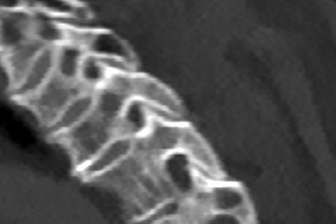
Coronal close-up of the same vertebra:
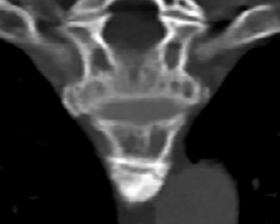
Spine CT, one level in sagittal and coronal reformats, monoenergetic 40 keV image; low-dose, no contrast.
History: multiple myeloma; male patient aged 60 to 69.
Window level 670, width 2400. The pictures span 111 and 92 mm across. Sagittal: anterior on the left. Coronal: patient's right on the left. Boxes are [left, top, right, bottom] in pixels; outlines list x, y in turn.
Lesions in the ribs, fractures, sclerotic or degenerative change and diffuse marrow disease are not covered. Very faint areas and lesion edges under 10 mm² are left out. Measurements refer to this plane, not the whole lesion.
The pictures show the thoracic spine.
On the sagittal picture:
- Lytic lesion, 9 x 5 mm, at [3, 20, 19, 44].
- Lytic lesion, 13 x 7 mm, outline [50, 82, 54, 82, 58, 89, 64, 91, 75, 89, 76, 91, 70, 93, 61, 104, 54, 101, 42, 104, 39, 100, 47, 92, 47, 85].
- Lytic lesion, 8 x 6 mm, seen as 2 separate areas, of which the first was measured, [97, 34, 120, 52] and [62, 51, 76, 71].
- Lytic lesion, 22 x 10 mm, outline [107, 92, 120, 96, 120, 103, 111, 122, 103, 129, 105, 140, 98, 143, 93, 151, 85, 150, 80, 140, 74, 136, 74, 132, 83, 122, 93, 123, 103, 120, 100, 108].
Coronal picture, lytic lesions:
- Lytic lesion, 7 x 5 mm, at [91, 49, 107, 68].
- Lytic lesion, 7 x 4 mm, at [165, 43, 178, 64].
- Lytic lesion, 15 x 8 mm, at [120, 131, 164, 157].
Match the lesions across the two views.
Sagittal [74, 92, 121, 151] matches coronal [120, 131, 164, 157].